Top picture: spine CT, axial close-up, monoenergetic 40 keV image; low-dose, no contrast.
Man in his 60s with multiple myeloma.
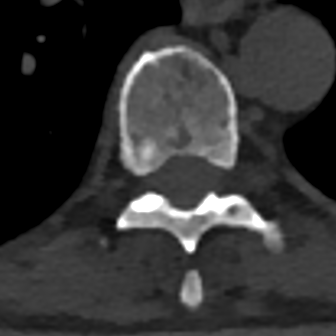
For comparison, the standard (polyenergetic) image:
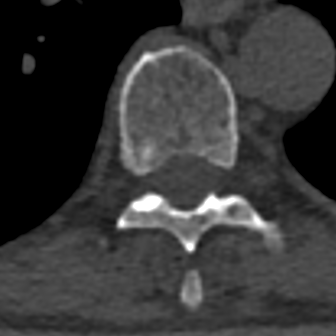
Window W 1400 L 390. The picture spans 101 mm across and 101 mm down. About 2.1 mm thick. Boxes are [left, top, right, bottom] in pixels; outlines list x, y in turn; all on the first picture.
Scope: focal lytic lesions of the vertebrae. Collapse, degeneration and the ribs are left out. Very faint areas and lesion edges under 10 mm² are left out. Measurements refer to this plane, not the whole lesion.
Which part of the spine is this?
Region: thoracic spine.
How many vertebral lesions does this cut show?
One lytic lesion.
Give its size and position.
- Lytic lesion, 8 mm, at [176, 57, 191, 79].